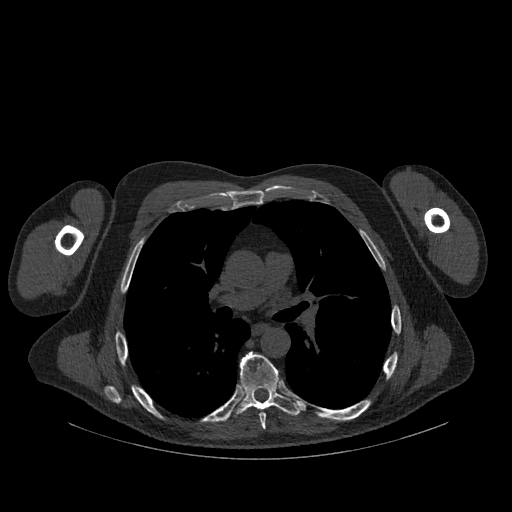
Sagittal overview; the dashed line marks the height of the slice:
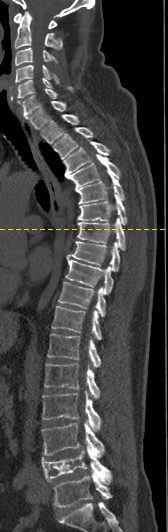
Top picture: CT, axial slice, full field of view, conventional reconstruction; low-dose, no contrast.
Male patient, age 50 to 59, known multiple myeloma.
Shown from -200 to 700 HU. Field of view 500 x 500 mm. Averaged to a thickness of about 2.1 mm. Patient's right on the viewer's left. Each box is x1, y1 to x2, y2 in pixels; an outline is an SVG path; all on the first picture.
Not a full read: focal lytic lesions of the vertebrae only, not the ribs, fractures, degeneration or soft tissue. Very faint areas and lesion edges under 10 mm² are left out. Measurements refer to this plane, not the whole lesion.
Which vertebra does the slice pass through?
Levels in the slice: T6 and T7.
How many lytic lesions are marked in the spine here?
One focal lytic lesion.
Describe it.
Focal lytic lesion, 1.8 x 1.2 cm, at x1=247 y1=358 x2=263 y2=372.